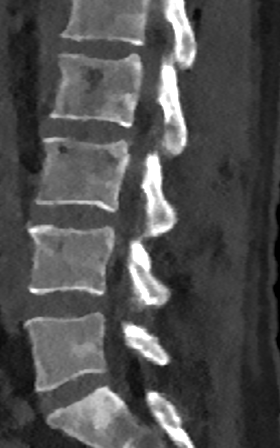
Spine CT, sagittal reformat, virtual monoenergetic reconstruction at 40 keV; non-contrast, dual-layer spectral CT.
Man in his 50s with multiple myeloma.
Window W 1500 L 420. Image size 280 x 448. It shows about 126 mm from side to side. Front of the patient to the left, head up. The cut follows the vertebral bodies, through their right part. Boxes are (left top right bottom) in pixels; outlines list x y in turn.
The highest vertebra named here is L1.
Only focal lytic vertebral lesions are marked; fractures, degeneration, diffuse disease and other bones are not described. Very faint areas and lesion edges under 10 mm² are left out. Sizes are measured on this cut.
The image shows L1 to L5.
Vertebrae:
L1: (62 0 196 67); L2: (51 54 185 154); L3: (36 137 176 234); L4: (28 226 168 306); L5: (25 313 168 389)
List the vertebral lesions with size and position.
| Finding | Size | Location |
|---|---|---|
| focal lytic lesion | 13 x 8 mm | (84 68 103 93) |
| focal lytic lesion | 4 x 3 mm | (58 145 66 153) |